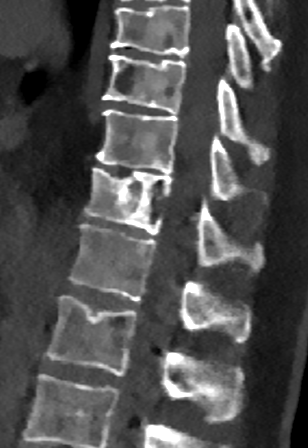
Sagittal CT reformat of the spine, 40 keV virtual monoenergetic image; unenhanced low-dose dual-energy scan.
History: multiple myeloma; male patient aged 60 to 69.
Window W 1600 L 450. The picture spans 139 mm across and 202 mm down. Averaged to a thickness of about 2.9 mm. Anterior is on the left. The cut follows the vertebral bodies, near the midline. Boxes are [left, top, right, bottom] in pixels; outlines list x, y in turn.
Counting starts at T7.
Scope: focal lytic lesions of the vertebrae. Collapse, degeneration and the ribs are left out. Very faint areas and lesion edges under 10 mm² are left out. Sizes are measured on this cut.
Levels shown: T7 to L2.
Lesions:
[{"label": "lytic lesion", "size": "0.6 x 0.4 cm", "location": "[163, 36, 172, 47]"},
{"label": "lytic lesion", "size": "1.4 x 0.9 cm", "location": "outline [130, 64, 135, 68, 133, 71, 135, 75, 132, 78, 134, 82, 133, 87, 128, 93, 121, 93, 115, 88, 115, 79, 117, 75]"},
{"label": "lytic lesion", "size": "0.7 x 0.6 cm", "location": "[128, 181, 140, 196]"},
{"label": "lytic lesion", "size": "2.0 x 0.7 cm", "location": "outline [159, 180, 162, 180, 161, 192, 163, 198, 158, 202, 163, 203, 164, 206, 161, 210, 156, 212, 157, 219, 152, 223, 151, 213, 153, 209, 149, 191, 152, 185]"},
{"label": "lytic lesion", "size": "0.8 x 0.5 cm", "location": "[109, 317, 124, 327]"}]